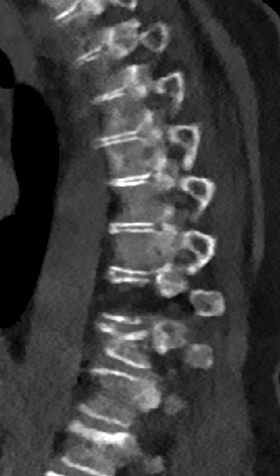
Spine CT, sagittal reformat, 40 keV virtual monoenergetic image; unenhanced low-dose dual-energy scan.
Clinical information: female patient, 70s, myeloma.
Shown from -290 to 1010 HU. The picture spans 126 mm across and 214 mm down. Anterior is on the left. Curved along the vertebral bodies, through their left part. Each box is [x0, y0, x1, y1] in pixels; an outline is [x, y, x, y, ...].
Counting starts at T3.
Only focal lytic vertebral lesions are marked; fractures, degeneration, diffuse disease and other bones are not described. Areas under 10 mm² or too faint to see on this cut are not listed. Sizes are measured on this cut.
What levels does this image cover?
Vertebrae in view: T3 to L1.
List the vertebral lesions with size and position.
No focal lytic lesion is marked on this image.